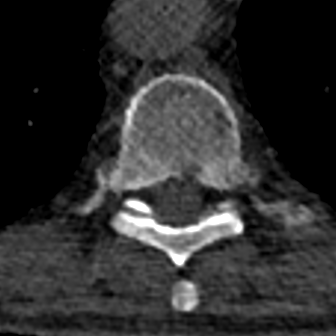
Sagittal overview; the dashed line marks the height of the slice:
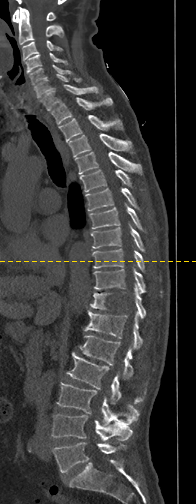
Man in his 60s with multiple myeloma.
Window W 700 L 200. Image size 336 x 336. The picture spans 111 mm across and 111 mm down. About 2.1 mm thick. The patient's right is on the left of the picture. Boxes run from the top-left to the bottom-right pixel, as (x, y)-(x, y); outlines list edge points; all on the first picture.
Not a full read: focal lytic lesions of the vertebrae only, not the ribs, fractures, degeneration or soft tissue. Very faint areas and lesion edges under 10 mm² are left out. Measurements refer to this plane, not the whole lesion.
Top picture: spine CT, axial close-up, conventional image; unenhanced low-dose dual-energy scan.
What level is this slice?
The slice cuts parts of T8 and T9.
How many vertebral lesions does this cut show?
One osteolytic lesion.
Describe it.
- 7 x 2 mm osteolytic lesion, at (214, 110)-(230, 125).